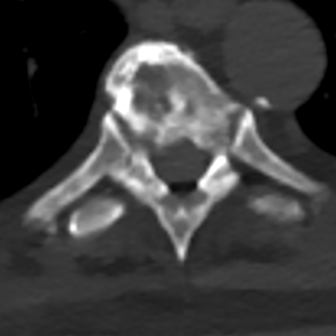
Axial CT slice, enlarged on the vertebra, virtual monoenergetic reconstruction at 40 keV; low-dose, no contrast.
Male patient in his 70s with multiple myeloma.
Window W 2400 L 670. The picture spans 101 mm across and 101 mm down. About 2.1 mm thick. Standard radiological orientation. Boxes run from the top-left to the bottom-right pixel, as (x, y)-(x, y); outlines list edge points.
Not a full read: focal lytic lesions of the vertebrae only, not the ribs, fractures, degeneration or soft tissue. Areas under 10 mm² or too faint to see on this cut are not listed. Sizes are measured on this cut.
Thoracic spine.
Recorded lesions:
12 by 6 mm focal lytic lesion, seen as 2 separate areas, of which the first was measured, (135, 91)-(170, 111) and (135, 65)-(163, 85).
Total: one focal lytic lesion.